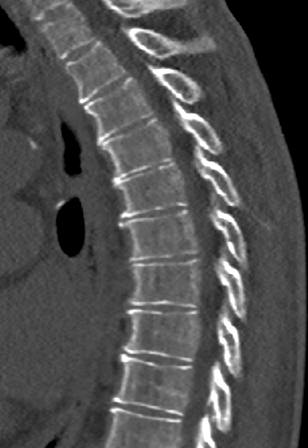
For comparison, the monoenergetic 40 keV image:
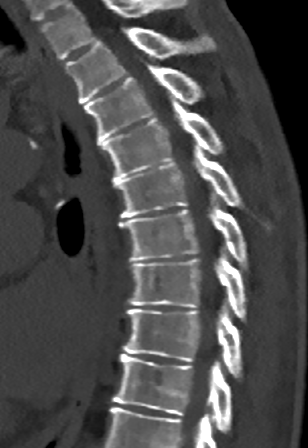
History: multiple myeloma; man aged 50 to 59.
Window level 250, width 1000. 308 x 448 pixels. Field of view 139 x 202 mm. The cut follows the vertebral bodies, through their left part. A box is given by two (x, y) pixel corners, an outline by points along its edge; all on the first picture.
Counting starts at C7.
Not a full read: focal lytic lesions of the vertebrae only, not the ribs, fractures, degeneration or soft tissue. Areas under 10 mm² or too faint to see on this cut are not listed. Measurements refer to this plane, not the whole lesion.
First image: sagittal reconstruction of a spine CT, conventional reconstruction; low-dose, no contrast.
The image shows C7 to T10.
Findings:
- 7 x 3 mm osteolytic lesion, at (154, 277)-(161, 291).
- 13 x 10 mm osteolytic lesion, at (138, 369)-(162, 393); about 70 HU inside.